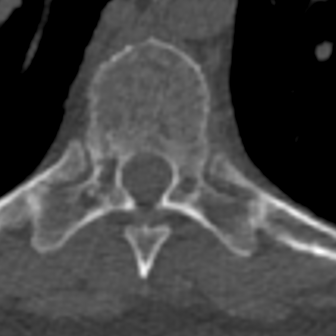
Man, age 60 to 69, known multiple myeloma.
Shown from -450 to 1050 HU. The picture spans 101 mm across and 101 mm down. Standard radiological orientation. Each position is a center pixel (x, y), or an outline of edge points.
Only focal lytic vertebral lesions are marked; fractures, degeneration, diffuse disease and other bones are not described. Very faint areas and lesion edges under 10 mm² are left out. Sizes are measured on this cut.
Spine CT, axial close-up, standard (polyenergetic) image; low-dose technique without contrast.
The slice lies in the thoracic spine.
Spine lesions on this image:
8 x 3 mm focal osteolytic lesion, at center (109, 172).